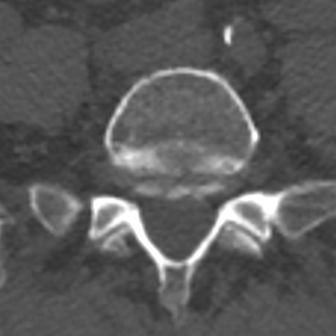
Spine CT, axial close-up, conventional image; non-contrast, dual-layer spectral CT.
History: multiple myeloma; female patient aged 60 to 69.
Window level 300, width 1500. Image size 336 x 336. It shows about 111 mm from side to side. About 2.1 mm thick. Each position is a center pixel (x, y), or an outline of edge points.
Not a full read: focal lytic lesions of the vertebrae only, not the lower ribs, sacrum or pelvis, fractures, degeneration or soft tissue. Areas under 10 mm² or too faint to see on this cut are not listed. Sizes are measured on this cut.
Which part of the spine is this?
The slice lies in the lumbar spine.
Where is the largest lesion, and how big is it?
6 by 5 mm osteolytic lesion, at center (120, 132).